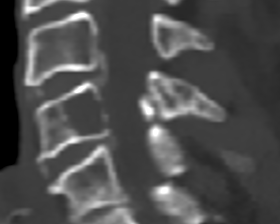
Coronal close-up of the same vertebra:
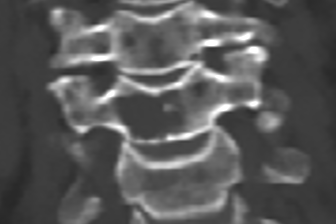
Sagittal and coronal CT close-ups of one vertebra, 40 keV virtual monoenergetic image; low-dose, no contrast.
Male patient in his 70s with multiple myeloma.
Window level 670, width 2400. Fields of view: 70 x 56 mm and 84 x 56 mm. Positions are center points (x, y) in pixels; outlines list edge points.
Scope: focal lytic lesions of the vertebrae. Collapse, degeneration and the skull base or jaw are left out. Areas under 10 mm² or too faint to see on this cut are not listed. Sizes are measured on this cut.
Region: cervical spine.
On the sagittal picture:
1.2 x 0.9 cm osteolytic lesion, at center (83, 113).
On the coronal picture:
0.8 x 0.6 cm osteolytic lesion, outline (154, 33) (160, 38) (159, 51) (170, 58) (162, 64) (152, 65) (145, 60). 1.8 x 1.1 cm osteolytic lesion, at center (147, 114).
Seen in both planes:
The lesion at center (83, 113) (sagittal) is the one at center (147, 114) (coronal): 10 mm front to back, 17 mm side to side, 11 mm tall.